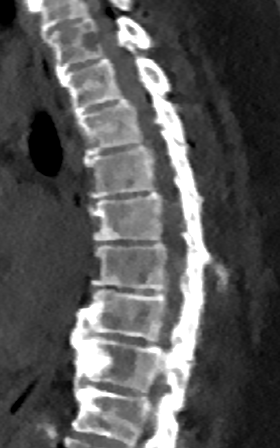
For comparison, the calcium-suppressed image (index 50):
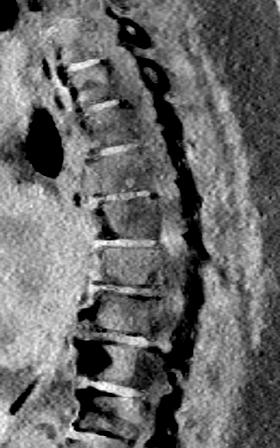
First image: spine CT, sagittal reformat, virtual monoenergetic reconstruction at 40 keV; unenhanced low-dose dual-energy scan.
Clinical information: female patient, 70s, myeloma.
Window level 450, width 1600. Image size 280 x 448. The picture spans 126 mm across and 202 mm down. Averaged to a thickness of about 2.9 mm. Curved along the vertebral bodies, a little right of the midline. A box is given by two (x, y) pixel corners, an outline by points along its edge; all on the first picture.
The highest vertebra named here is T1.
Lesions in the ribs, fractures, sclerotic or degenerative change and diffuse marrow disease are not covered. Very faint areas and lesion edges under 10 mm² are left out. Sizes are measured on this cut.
Levels shown: T1 to T11.
Recorded lesions:
| Label | Size on this cut | Position |
|---|---|---|
| osteolytic lesion | 9 by 7 mm | (83, 33)-(97, 50) |
| osteolytic lesion | 7 by 4 mm | (85, 140)-(99, 149) |
| osteolytic lesion | 7 by 4 mm | (138, 270)-(150, 282) |
| osteolytic lesion | 10 by 6 mm | (102, 314)-(122, 329) |
| osteolytic lesion | 12 by 6 mm | (133, 302)-(149, 325) |
| osteolytic lesion | 17 by 12 mm | (107, 345)-(135, 374) |
| osteolytic lesion | 6 by 3 mm | (99, 422)-(110, 428) |